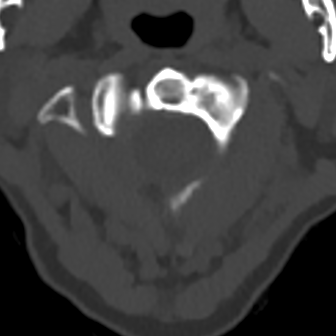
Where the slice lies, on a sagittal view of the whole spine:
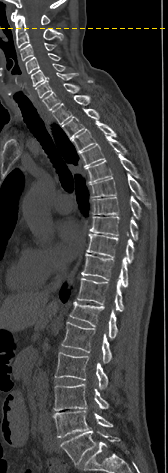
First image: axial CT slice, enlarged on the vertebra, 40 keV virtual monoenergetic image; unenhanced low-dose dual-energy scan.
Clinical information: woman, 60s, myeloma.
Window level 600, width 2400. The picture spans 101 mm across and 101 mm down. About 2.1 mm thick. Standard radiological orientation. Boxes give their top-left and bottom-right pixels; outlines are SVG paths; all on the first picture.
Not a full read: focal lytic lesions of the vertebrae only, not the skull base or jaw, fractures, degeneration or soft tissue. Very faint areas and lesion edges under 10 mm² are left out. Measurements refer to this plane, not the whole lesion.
Levels in the slice: C1 and C2.
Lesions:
No lytic lesion was outlined on this cut.